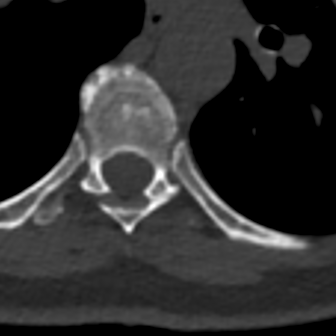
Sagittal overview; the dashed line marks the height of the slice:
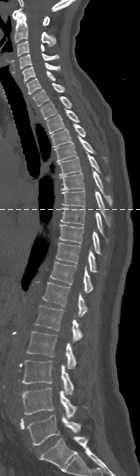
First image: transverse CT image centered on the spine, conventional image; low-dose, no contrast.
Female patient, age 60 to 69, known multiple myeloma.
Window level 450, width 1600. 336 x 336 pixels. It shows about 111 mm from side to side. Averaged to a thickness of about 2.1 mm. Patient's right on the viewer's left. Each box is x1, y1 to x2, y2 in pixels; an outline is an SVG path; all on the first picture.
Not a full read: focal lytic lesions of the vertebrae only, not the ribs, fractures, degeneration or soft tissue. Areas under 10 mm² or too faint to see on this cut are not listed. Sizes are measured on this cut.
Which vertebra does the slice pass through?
The slice cuts parts of T7 and T8.
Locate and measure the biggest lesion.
No focal lytic lesion is marked on this image.